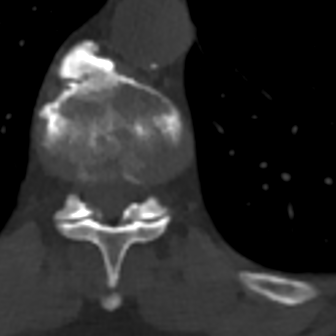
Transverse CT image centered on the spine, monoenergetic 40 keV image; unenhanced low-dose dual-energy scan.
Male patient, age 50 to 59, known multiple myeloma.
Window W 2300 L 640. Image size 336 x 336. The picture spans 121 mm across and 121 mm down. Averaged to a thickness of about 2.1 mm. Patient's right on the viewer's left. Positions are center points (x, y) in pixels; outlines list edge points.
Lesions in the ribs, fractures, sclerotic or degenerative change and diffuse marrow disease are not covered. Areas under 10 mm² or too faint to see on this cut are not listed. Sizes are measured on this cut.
Thoracic spine.
Lesions:
No lytic lesion was outlined on this cut.